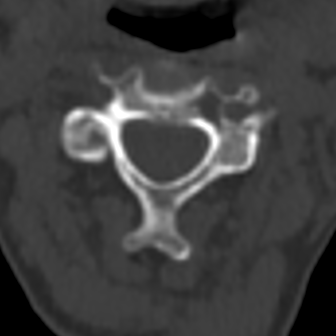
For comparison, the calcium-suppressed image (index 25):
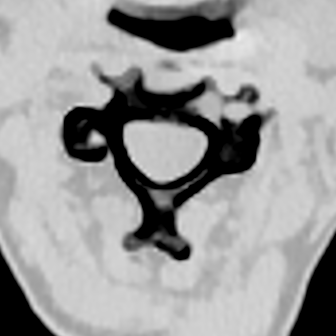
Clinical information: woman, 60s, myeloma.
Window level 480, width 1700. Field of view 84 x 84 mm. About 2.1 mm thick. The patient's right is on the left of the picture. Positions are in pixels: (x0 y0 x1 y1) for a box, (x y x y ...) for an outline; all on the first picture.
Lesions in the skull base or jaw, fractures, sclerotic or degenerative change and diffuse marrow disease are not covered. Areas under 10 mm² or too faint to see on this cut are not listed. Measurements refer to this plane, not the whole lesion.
First image: spine CT, axial close-up, conventional image; low-dose technique without contrast.
Cervical spine.
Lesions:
8 by 5 mm osteolytic lesion, at (197 91 219 121).
Summary: one osteolytic lesion.